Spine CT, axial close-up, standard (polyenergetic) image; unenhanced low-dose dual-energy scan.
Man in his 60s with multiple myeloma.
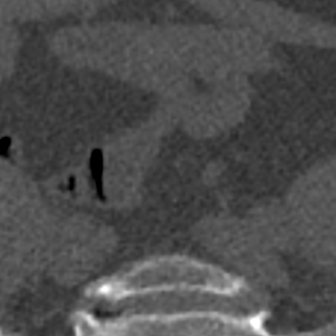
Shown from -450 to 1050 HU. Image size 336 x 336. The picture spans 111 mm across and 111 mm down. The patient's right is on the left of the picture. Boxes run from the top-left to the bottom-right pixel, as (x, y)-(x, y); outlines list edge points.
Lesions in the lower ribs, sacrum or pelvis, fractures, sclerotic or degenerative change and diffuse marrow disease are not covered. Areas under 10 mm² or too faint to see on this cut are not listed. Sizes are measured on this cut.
Lumbar spine.
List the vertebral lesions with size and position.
No lytic lesion was outlined on this cut.